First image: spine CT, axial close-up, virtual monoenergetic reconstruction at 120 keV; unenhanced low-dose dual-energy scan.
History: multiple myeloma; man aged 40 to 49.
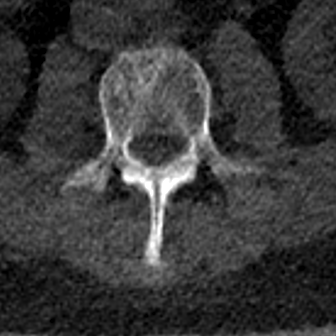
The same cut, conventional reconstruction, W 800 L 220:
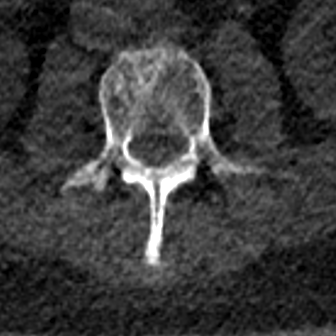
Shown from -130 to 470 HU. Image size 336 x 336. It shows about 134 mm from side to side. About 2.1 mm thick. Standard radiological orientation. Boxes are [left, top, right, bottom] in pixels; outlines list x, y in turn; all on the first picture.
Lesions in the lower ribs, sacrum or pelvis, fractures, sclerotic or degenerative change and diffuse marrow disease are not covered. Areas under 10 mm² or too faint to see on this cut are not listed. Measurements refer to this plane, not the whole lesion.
The slice lies in the lumbar spine.
Level: L3.
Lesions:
12 x 7 mm focal osteolytic lesion, at [109, 95, 127, 125]. Focal osteolytic lesion, 20 x 15 mm, outline [190, 65, 191, 76, 196, 82, 193, 90, 201, 100, 198, 103, 191, 104, 187, 94, 180, 94, 169, 89, 170, 85, 168, 83, 163, 89, 155, 88, 158, 83, 158, 76, 160, 74, 164, 75, 169, 68, 177, 68, 181, 72].
Summary: two focal osteolytic lesions. The largest measures 20 x 15 mm.